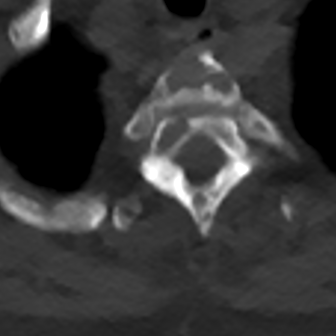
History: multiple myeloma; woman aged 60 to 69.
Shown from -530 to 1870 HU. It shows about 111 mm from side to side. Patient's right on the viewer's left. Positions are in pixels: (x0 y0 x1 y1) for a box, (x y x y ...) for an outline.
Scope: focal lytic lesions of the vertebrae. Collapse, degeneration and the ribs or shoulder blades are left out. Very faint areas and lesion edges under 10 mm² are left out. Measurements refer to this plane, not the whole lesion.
Transverse CT image centered on the spine, 40 keV virtual monoenergetic image; non-contrast, dual-layer spectral CT.
Region: thoracic spine.
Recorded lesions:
| Label | Size on this cut | Position |
|---|---|---|
| focal lytic lesion | 22 mm | (166 56 230 90) |
| focal lytic lesion | 13 mm | outline (179 118 185 119 187 129 170 146 160 149 157 143 163 136 163 131 175 124) |